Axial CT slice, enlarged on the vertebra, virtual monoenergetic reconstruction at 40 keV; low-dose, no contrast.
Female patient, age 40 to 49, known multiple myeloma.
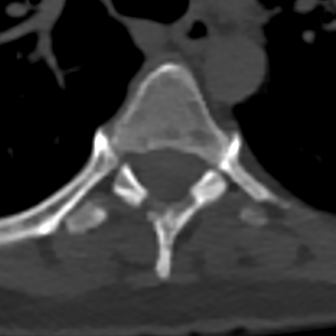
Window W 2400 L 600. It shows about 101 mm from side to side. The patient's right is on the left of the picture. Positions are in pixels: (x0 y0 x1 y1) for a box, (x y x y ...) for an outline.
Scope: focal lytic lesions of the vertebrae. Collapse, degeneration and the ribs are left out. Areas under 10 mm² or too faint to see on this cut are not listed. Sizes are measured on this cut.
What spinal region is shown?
Region: thoracic spine.
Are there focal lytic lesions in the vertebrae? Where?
Focal lytic lesion, 8 x 3 mm, seen as 2 separate areas, of which the first was measured, (189 101 205 126) and (190 130 208 141).